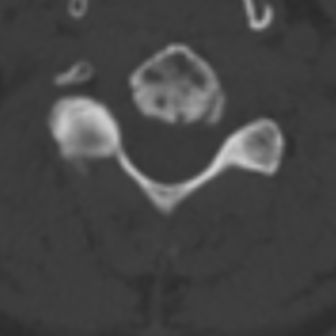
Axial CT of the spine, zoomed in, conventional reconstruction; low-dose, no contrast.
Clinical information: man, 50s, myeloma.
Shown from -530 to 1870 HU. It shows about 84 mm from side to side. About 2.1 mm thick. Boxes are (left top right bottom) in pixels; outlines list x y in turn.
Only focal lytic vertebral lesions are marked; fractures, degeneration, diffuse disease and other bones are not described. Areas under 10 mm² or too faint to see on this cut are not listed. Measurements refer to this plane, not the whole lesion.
Cervical spine.
The slice cuts parts of C4 and C5.
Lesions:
9 by 4 mm lytic lesion, outline (178 54 184 55 193 71 202 77 200 82 188 73 179 71 172 60).
In all, one lytic lesion on this image.